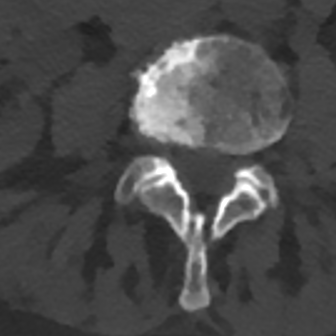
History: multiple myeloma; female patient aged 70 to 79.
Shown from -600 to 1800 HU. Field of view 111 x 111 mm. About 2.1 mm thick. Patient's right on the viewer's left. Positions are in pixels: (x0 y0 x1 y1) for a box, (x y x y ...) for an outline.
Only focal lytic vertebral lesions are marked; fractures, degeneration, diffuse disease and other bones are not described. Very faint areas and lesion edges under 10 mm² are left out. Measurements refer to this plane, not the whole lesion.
Axial CT slice, enlarged on the vertebra, 40 keV virtual monoenergetic image; low-dose technique without contrast.
The slice lies in the lumbar spine.
Spine lesions on this image:
Osteolytic lesion, 11 x 4 mm, at (279 87 291 119).